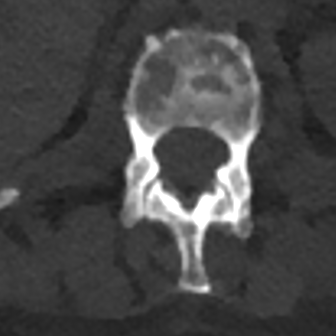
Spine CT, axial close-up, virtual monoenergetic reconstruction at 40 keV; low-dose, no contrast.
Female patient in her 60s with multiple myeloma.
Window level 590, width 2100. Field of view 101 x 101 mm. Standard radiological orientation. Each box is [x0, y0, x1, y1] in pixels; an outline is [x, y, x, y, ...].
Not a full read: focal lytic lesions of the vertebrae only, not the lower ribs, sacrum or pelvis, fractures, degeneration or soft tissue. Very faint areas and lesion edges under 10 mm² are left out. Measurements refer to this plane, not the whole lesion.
Region: thoracic and lumbar spine.
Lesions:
Osteolytic lesion, 12 mm, at [146, 57, 175, 95]. 10 mm osteolytic lesion, outline [212, 41, 226, 46, 236, 56, 236, 60, 226, 61, 221, 51, 206, 54, 203, 50].
Total: two osteolytic lesions. Largest: 12 mm.